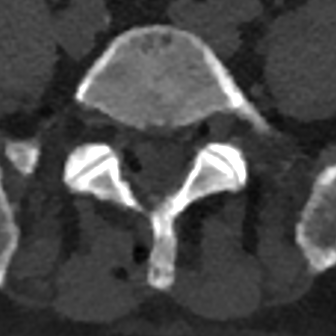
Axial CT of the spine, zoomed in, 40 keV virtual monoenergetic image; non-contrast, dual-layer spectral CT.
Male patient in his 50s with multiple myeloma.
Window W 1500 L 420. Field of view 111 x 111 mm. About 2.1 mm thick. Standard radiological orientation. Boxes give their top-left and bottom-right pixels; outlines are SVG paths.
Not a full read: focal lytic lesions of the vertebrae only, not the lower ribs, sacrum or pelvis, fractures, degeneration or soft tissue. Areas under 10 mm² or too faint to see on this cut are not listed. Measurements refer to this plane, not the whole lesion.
The slice lies in the lumbar spine.
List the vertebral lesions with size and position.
Focal lytic lesion, 6 by 3 mm, seen as 2 separate areas, of which the first was measured, x1=142 y1=34 x2=152 y2=52 and x1=159 y1=34 x2=170 y2=45.
Total: one focal lytic lesion.